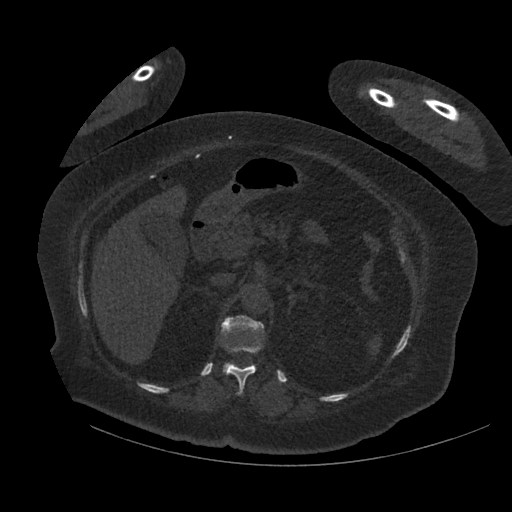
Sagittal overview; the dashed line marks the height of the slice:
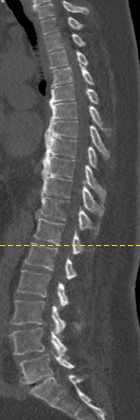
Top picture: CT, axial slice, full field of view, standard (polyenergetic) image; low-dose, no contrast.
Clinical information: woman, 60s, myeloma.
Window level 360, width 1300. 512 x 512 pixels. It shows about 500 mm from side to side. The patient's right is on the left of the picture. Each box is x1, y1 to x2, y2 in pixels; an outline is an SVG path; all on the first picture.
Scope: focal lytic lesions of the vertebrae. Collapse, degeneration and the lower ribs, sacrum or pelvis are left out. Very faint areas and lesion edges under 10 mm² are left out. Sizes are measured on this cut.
The slice cuts parts of T12 and L1.
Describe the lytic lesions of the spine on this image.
No focal lytic lesion is marked on this image.